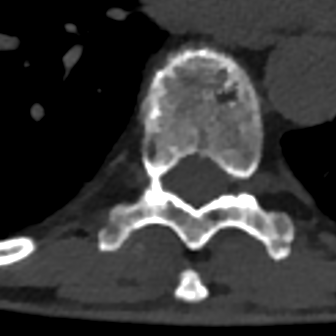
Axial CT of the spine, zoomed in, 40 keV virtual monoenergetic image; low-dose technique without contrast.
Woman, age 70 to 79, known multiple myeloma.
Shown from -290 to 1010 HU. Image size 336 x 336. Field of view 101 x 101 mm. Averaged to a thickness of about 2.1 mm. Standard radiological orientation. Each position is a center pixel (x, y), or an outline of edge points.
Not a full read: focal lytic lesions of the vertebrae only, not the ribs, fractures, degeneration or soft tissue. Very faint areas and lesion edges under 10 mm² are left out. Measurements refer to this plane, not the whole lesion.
Region: thoracic spine.
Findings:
0.6 x 0.3 cm osteolytic lesion, at center (150, 149).
0.6 x 0.3 cm osteolytic lesion, at center (226, 96).